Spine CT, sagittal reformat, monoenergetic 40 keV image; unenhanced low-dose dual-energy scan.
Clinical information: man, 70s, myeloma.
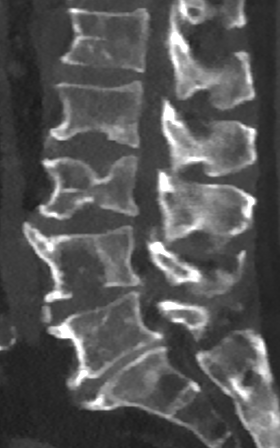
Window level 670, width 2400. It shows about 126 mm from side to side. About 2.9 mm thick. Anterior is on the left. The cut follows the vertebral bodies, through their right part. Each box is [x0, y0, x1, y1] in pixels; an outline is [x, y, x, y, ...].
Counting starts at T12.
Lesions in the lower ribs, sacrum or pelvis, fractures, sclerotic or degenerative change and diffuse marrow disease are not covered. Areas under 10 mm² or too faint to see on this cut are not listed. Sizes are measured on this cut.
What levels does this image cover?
Levels shown: T12 to L5.
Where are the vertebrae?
T12: [178, 0, 245, 26]
L1: [61, 8, 253, 108]
L2: [50, 82, 256, 175]
L3: [40, 157, 253, 241]
L4: [24, 223, 245, 302]
L5: [48, 292, 210, 388]
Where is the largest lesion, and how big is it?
24 x 19 mm focal lytic lesion, outline [79, 248, 101, 262, 104, 267, 105, 281, 90, 288, 71, 291, 64, 286, 63, 282, 65, 274, 61, 268, 61, 251].
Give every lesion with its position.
4 x 3 mm focal lytic lesion, at [235, 146, 243, 153].
8 x 4 mm focal lytic lesion, at [61, 171, 69, 186].
24 x 19 mm focal lytic lesion, outline [79, 248, 101, 262, 104, 267, 105, 281, 90, 288, 71, 291, 64, 286, 63, 282, 65, 274, 61, 268, 61, 251].